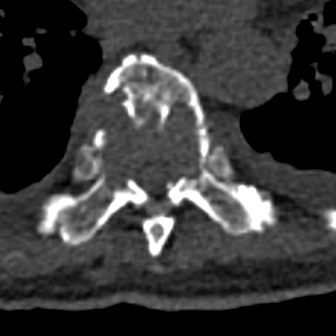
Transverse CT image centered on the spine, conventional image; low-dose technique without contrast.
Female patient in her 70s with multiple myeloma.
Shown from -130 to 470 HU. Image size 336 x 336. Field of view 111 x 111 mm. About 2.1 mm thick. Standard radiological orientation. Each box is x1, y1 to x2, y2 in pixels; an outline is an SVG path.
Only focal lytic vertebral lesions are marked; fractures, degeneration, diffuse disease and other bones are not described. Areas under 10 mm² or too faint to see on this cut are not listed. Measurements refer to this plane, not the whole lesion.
The slice lies in the thoracic spine.
Vertebra: x1=58 y1=55 x2=258 y2=244.
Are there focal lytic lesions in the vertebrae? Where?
[{"label": "focal lytic lesion", "size": "40 x 32 mm", "location": "seen as 2 separate areas, of which the first was measured, outline M117 89L124 94L122 107L129 117L135 116L138 98L154 107L160 123L177 100L186 103L199 135L195 178H177L150 167L142 181L127 179L124 187L108 186L100 155L107 143L102 113L105 98Z and x1=132 y1=67 x2=157 y2=84", "density": "attenuation near 40 HU"}]